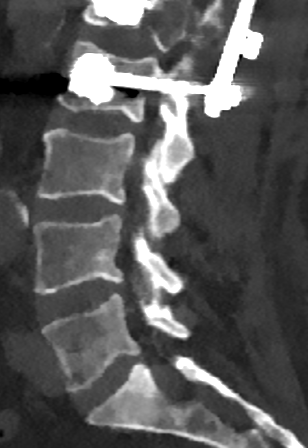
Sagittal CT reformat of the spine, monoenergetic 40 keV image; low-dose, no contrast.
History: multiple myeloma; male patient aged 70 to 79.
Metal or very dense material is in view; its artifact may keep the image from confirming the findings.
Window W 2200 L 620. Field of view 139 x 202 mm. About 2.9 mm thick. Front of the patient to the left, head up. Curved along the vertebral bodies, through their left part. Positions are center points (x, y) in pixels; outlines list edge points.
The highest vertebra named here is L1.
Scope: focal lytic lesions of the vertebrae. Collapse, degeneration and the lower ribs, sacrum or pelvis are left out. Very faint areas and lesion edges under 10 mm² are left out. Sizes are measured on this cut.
Vertebrae in view: L1 to L5.
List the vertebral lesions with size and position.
No focal lytic lesion is marked on this image.